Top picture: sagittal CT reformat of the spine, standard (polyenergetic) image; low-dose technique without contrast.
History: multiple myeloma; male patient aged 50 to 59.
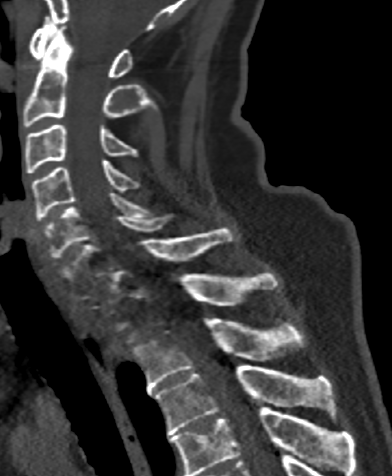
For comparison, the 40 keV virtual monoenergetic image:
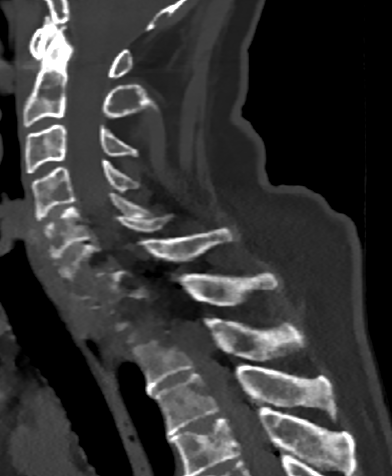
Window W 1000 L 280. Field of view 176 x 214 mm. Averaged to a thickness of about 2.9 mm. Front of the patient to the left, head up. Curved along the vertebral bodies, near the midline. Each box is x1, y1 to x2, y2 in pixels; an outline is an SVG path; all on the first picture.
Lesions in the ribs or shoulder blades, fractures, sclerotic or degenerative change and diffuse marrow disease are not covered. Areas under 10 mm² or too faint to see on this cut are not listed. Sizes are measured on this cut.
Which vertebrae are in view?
Levels shown: C1 to T5.
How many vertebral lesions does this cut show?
Seven lytic lesions.
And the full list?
- 10 by 7 mm lytic lesion, in 2 parts (size of the first), x1=39 y1=86 x2=59 y2=100 and x1=42 y1=79 x2=53 y2=84.
- 12 by 8 mm lytic lesion, at x1=113 y1=91 x2=138 y2=108.
- 9 by 7 mm lytic lesion, at x1=52 y1=183 x2=68 y2=200.
- 13 by 6 mm lytic lesion, at x1=52 y1=219 x2=66 y2=246.
- 63 by 36 mm lytic lesion, outline M94 252H107L123 268L93 275L109 276L110 291H121L119 284L127 270L151 280V287L165 295L160 299L170 304L163 322L172 327L164 331L179 339L187 351L163 347L156 339L139 342L141 333L132 330L127 350L137 361L121 358L108 347L104 336L88 326L90 322L78 316L76 310L87 297L72 295L69 288L80 262Z.
- 6 by 6 mm lytic lesion, in 2 parts (size of the first), x1=186 y1=439 x2=198 y2=451 and x1=195 y1=457 x2=207 y2=466.
- Partly shown lytic lesion, at x1=230 y1=470 x2=240 y2=475.